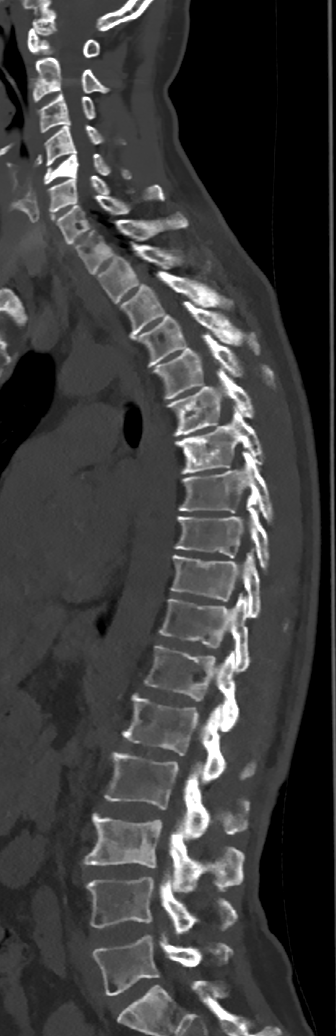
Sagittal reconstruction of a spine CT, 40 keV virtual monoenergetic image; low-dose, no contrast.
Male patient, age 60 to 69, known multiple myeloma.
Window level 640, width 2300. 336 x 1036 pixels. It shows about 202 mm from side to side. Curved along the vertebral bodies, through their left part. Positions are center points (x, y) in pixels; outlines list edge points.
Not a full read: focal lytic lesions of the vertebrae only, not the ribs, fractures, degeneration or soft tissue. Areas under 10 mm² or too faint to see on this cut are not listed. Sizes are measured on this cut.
Levels shown: C1 to L5.
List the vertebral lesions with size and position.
- 8 x 5 mm osteolytic lesion, at center (52, 111).
- 6 x 2 mm osteolytic lesion, at center (189, 414).
- 10 x 5 mm osteolytic lesion, at center (232, 499).
- 9 x 6 mm osteolytic lesion, at center (198, 675).
- 7 x 6 mm osteolytic lesion, at center (144, 720).
- 7 x 4 mm osteolytic lesion, at center (98, 918).